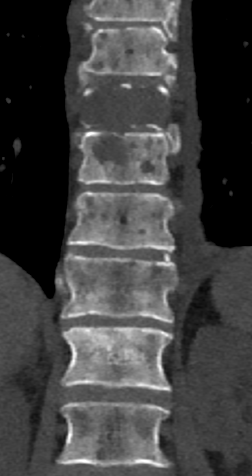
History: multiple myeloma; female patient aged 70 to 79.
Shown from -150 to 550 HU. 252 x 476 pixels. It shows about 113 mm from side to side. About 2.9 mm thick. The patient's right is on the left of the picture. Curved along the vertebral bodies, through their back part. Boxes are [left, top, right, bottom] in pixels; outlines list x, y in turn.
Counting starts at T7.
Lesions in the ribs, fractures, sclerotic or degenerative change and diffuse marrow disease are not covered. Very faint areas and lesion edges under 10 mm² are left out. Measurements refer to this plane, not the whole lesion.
Coronal CT reformat of the spine, 80 keV virtual monoenergetic image; low-dose, no contrast.
Levels shown: T7 to L2.
Vertebrae:
T7: [88, 0, 167, 21]; T8: [84, 27, 167, 75]; T9: [86, 83, 168, 126]; T10: [79, 131, 169, 184]; T11: [68, 192, 174, 250]; T12: [62, 254, 178, 321]; L1: [62, 328, 172, 390]; L2: [58, 403, 169, 466]
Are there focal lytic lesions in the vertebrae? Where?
[{"label": "osteolytic lesion", "size": "7 mm", "location": "[110, 54, 117, 69]"},
{"label": "osteolytic lesion", "size": "38 mm", "location": "outline [96, 83, 117, 83, 126, 89, 130, 89, 134, 84, 155, 84, 165, 99, 158, 111, 166, 119, 165, 125, 149, 122, 147, 113, 136, 107, 97, 111, 88, 103, 94, 90, 91, 86]"},
{"label": "osteolytic lesion", "size": "17 mm", "location": "[92, 135, 126, 163]"},
{"label": "osteolytic lesion", "size": "7 mm", "location": "[140, 161, 154, 171]"}]